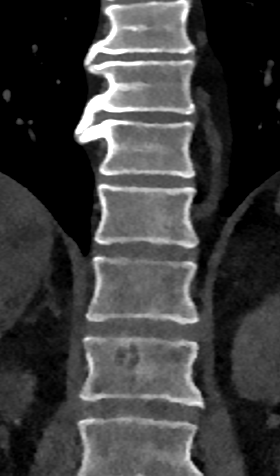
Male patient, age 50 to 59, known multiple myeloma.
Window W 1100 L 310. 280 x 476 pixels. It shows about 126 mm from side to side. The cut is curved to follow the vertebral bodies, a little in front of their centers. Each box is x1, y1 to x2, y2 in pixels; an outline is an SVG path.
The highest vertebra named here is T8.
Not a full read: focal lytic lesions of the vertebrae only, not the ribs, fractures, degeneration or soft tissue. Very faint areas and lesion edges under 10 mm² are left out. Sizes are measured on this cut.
Spine CT, coronal reformat, 40 keV virtual monoenergetic image; low-dose technique without contrast.
Levels shown: T8 to L2.
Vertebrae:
T8: x1=88 y1=0 x2=193 y2=58; T9: x1=78 y1=61 x2=194 y2=128; T10: x1=80 y1=120 x2=194 y2=177; T11: x1=95 y1=185 x2=198 y2=246; T12: x1=86 y1=257 x2=198 y2=323; L1: x1=80 y1=337 x2=202 y2=405; L2: x1=78 y1=418 x2=202 y2=475
Lesions:
- Focal osteolytic lesion, 11 by 9 mm, at x1=117 y1=347 x2=137 y2=367.